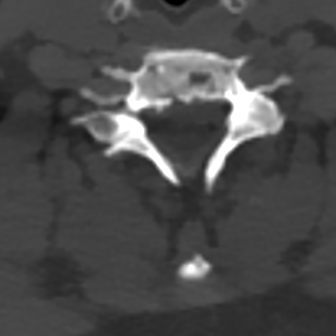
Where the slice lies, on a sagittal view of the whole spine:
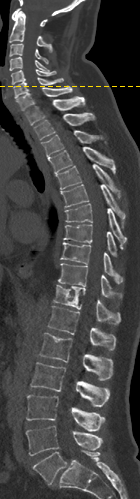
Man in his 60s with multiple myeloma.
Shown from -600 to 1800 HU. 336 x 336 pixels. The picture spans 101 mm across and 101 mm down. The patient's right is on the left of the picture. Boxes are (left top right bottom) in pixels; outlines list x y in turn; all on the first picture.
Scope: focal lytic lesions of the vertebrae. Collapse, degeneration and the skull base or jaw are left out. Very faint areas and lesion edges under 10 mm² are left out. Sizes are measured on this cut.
Top picture: transverse CT image centered on the spine, 40 keV virtual monoenergetic image; non-contrast, dual-layer spectral CT.
Levels in the slice: C6 and C7.
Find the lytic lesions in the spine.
6 mm focal osteolytic lesion, at (189 72 208 84).
In all, one focal osteolytic lesion on this image.